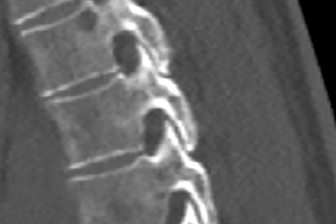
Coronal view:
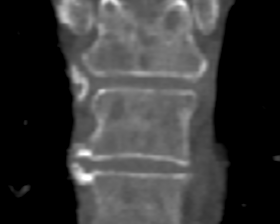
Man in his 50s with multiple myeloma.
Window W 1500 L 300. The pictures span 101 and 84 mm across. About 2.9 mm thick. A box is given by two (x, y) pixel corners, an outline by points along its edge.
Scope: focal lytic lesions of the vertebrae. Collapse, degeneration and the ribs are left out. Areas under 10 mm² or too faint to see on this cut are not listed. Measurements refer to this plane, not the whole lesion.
Two enlarged CT reformats of a vertebra, sagittal then coronal, conventional reconstruction; low-dose, no contrast.
The pictures show the thoracic spine.
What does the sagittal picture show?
Focal osteolytic lesion, 6 mm, at (77, 10)-(96, 31). Focal osteolytic lesion, 14 mm, at (71, 110)-(103, 155). Focal osteolytic lesion, 7 mm, at (110, 200)-(128, 221).
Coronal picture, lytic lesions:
Focal osteolytic lesion, 11 mm, at (94, 44)-(130, 68). 6 mm focal osteolytic lesion, at (163, 10)-(179, 28). 7 mm focal osteolytic lesion, at (109, 98)-(123, 118). 13 mm focal osteolytic lesion, at (163, 109)-(182, 152). 6 mm focal osteolytic lesion, at (122, 186)-(136, 202).
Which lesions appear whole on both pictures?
Sagittal (77, 10)-(96, 31) matches coronal (163, 10)-(179, 28); AP 6 mm, transverse 5 mm, craniocaudal 6 mm.
The lesion at (71, 110)-(103, 155) (sagittal) is the one at (163, 109)-(182, 152) (coronal): 10 mm front to back, 6 mm side to side, 14 mm tall.